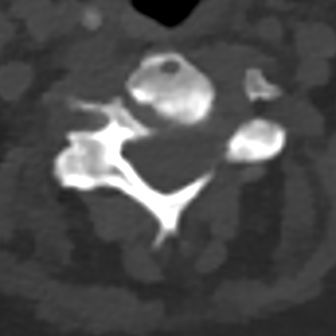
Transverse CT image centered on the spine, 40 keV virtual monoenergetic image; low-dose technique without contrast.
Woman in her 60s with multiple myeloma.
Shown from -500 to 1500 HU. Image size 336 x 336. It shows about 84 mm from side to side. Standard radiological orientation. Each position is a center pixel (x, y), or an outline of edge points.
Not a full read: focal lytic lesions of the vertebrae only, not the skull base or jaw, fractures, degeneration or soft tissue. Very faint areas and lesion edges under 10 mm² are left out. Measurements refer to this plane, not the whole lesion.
The slice lies in the cervical spine.
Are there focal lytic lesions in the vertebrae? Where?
5 x 3 mm osteolytic lesion, at center (169, 66).
In all, one osteolytic lesion on this image.